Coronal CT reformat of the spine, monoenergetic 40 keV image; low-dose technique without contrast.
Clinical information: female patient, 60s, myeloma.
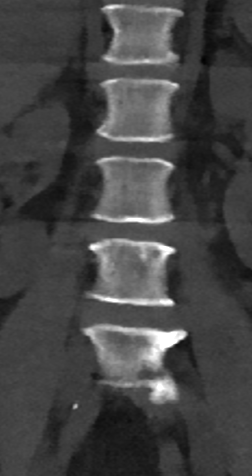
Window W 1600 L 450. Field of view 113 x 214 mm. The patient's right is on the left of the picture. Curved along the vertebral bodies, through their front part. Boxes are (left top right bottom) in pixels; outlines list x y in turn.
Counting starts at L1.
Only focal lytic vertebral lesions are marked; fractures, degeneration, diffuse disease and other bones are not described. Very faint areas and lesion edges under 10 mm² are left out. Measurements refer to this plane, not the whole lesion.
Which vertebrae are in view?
The image shows L1 to L5.
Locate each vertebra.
L1: (103 5 179 63)
L2: (99 79 176 140)
L3: (93 157 173 222)
L4: (90 240 174 304)
L5: (84 325 185 396)
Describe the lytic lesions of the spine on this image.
No focal lytic lesion is marked on this image.